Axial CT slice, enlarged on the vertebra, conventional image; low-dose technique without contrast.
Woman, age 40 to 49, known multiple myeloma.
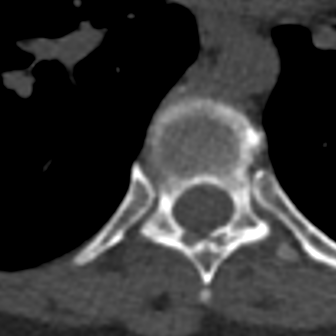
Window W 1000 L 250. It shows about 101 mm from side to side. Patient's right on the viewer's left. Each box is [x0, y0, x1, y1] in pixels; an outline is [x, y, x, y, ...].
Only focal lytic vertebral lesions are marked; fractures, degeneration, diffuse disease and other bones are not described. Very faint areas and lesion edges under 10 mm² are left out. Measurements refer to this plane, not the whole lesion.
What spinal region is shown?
The slice lies in the thoracic spine.
Levels in the slice: T8 and T9.
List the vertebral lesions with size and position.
No focal lytic lesion is marked on this image.